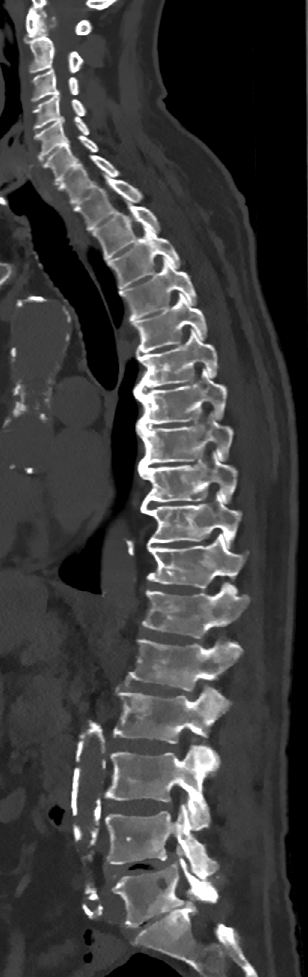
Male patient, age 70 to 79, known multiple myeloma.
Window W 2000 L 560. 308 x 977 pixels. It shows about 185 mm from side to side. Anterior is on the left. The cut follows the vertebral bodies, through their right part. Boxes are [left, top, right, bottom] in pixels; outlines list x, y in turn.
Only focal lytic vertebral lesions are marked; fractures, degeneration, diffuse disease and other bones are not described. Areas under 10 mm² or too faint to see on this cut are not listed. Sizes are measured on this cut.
Sagittal CT reformat of the spine, virtual monoenergetic reconstruction at 40 keV; non-contrast, dual-layer spectral CT.
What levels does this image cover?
Levels shown: C1 to L5.
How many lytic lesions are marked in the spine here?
Three osteolytic lesions.
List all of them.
Osteolytic lesion, 12 by 8 mm, at [125, 260, 141, 277].
Osteolytic lesion, 7 by 5 mm, at [127, 713, 135, 724].
Osteolytic lesion, 8 by 5 mm, at [157, 877, 166, 889].